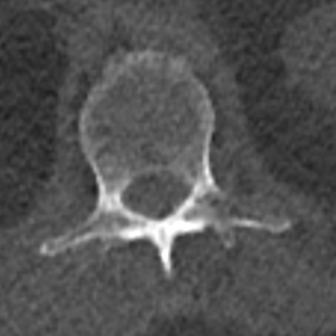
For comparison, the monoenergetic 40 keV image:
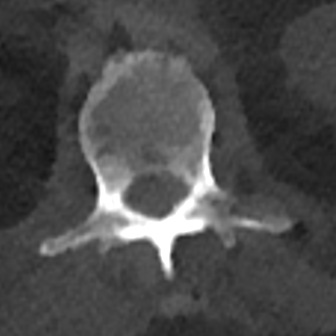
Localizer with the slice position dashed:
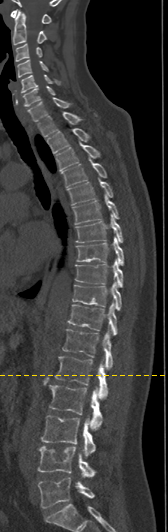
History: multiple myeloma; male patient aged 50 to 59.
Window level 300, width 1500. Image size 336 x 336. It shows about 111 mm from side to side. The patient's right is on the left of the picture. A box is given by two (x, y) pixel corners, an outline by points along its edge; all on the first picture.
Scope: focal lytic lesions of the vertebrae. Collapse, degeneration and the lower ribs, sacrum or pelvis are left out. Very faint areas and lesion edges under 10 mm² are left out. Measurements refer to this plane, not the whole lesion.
Top picture: axial CT of the spine, zoomed in, standard (polyenergetic) image; unenhanced low-dose dual-energy scan.
The slice passes through L1.
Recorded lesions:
No lytic lesion was outlined on this cut.